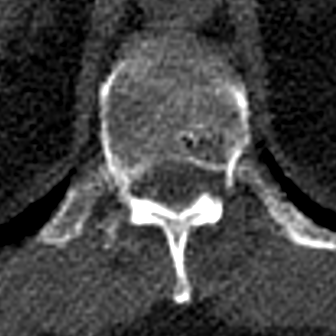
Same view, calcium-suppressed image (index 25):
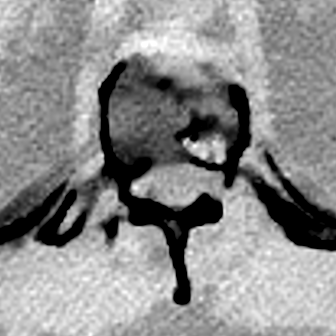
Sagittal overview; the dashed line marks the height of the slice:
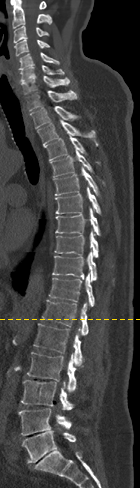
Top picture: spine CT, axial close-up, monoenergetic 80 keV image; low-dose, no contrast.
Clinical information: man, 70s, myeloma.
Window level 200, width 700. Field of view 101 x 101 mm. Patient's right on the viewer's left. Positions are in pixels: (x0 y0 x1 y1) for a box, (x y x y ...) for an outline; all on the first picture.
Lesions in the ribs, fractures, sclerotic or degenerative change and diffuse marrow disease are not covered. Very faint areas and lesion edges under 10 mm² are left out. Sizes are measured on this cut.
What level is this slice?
Level: T12.
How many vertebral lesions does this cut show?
One lytic lesion.
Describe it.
- Lytic lesion, 14 by 8 mm, at (183 135 225 162).